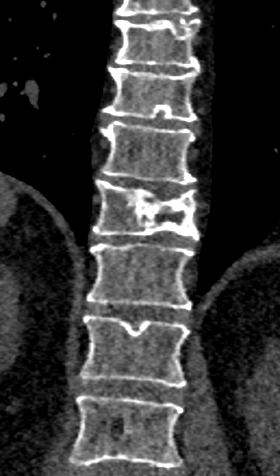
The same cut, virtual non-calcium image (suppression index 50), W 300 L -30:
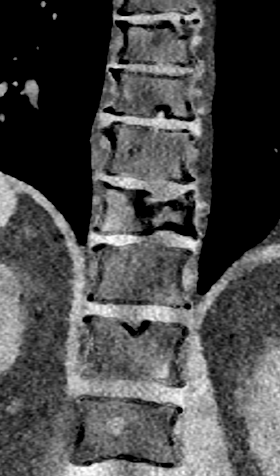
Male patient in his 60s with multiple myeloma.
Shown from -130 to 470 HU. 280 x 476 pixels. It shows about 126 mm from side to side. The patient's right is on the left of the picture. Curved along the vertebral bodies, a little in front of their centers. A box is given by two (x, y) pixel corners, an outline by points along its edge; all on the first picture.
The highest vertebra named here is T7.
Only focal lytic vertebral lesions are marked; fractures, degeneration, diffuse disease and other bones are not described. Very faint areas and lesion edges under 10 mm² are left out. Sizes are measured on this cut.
First image: coronal CT reformat of the spine, standard (polyenergetic) image; non-contrast, dual-layer spectral CT.
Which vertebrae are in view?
The image shows T7 to L2.
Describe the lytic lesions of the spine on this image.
- 10 x 4 mm focal osteolytic lesion, at (122, 79)-(131, 99).
- 8 x 2 mm focal osteolytic lesion, at (178, 87)-(183, 103).
- 10 x 4 mm focal osteolytic lesion, at (156, 214)-(177, 223).
- 10 x 6 mm focal osteolytic lesion, at (111, 418)-(123, 438).